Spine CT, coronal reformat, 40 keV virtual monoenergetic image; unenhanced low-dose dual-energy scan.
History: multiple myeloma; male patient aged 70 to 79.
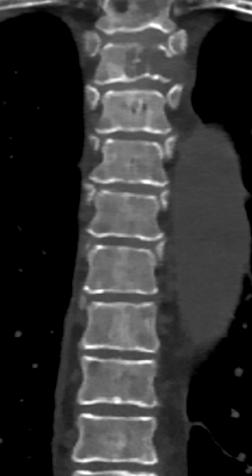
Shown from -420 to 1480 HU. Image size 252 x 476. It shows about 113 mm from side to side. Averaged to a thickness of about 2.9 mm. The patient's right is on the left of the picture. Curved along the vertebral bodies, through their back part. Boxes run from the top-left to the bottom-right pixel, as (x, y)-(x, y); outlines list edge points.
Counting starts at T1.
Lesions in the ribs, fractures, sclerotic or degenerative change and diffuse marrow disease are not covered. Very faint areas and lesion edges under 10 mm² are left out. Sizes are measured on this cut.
Levels shown: T1 to T10.
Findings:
Lytic lesion, partly visible, at (115, 0)-(128, 11).
Lytic lesion, 16 x 12 mm, at (136, 49)-(168, 76).